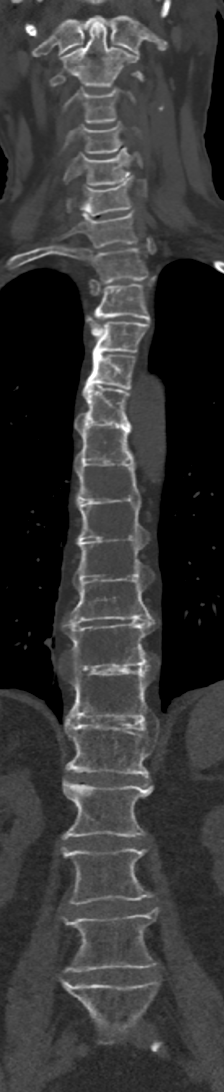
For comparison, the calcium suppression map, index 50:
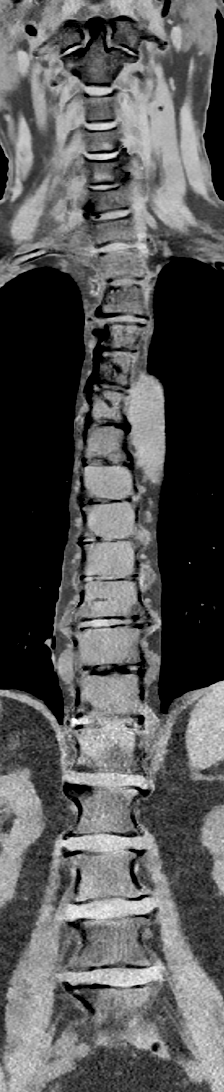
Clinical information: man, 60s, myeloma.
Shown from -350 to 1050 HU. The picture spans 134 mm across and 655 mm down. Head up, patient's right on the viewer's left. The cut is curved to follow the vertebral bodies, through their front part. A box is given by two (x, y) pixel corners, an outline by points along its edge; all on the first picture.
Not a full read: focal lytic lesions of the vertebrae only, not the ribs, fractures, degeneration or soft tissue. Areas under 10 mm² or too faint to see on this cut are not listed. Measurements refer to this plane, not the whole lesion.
First image: coronal reconstruction of a spine CT, standard (polyenergetic) image; low-dose, no contrast.
The image shows C1 to L5.
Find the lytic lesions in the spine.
[{"label": "focal osteolytic lesion", "size": "11 mm", "location": "(94, 170)-(111, 179)"},
{"label": "focal osteolytic lesion", "size": "11 mm", "location": "(105, 392)-(122, 403)"},
{"label": "focal osteolytic lesion", "size": "31 mm", "location": "seen as 2 separate areas, of which the first was measured, outline (86, 466) (124, 467) (131, 477) (128, 495) (116, 499) (98, 496) (95, 492) (93, 493) (85, 485) and outline (123, 501) (127, 502) (133, 513) (131, 532) (119, 536) (104, 533) (101, 535) (90, 528) (87, 518) (91, 509) (97, 505)"},
{"label": "focal osteolytic lesion", "size": "30 mm", "location": "outline (117, 541) (129, 542) (129, 547) (133, 552) (132, 572) (124, 576) (113, 576) (111, 573) (92, 573) (88, 568) (88, 552) (99, 544)"},
{"label": "focal osteolytic lesion", "size": "31 mm", "location": "outline (120, 581) (131, 582) (136, 594) (132, 603) (124, 611) (119, 609) (117, 605) (118, 598) (116, 595) (111, 597) (101, 597) (100, 595) (93, 597) (92, 599) (88, 599) (85, 595) (93, 587) (95, 588) (98, 586) (106, 590) (109, 582)"},
{"label": "focal osteolytic lesion", "size": "34 mm", "location": "outline (125, 627) (129, 630) (131, 645) (127, 657) (121, 660) (112, 656) (110, 661) (99, 664) (85, 664) (80, 658) (80, 638) (86, 630) (111, 629) (112, 633) (116, 634) (117, 629) (122, 630)"},
{"label": "focal osteolytic lesion", "size": "36 mm", "location": "outline (83, 673) (86, 676) (100, 677) (124, 675) (129, 679) (132, 675) (132, 705) (129, 708) (126, 707) (121, 713) (116, 710) (100, 710) (90, 703) (88, 696) (85, 696) (83, 700) (81, 696)"},
{"label": "focal osteolytic lesion", "size": "33 mm", "location": "outline (92, 729) (111, 730) (119, 734) (125, 733) (134, 736) (134, 749) (129, 751) (131, 754) (129, 765) (127, 765) (127, 755) (118, 741) (113, 743) (112, 767) (105, 764) (99, 766) (96, 762) (99, 757) (97, 754) (94, 755) (93, 759) (87, 760) (88, 755) (81, 748) (81, 740) (83, 735)"}]